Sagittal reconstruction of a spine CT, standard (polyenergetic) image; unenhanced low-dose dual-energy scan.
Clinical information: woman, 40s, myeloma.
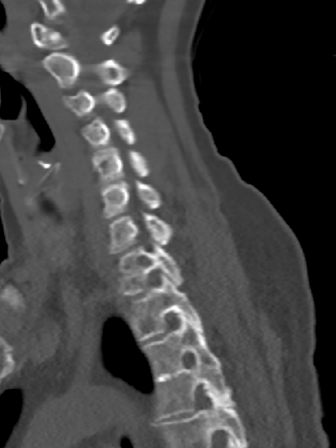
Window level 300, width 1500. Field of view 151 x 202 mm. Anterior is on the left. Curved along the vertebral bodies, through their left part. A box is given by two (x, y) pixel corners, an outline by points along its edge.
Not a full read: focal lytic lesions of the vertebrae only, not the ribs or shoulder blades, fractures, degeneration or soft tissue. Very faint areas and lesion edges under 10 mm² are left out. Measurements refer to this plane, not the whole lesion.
Vertebrae in view: C1 to T5.
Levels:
C1: (29, 23)-(119, 48)
C2: (42, 53)-(126, 88)
C3: (64, 88)-(126, 115)
C4: (84, 119)-(135, 146)
C5: (92, 147)-(148, 179)
C6: (101, 181)-(161, 217)
C7: (110, 214)-(172, 253)
T1: (118, 243)-(182, 295)
T2: (129, 275)-(202, 340)
T3: (144, 317)-(219, 380)
T4: (155, 360)-(232, 418)
T5: (159, 393)-(247, 447)
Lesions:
Osteolytic lesion, 8 x 7 mm, at (140, 316)-(154, 332).